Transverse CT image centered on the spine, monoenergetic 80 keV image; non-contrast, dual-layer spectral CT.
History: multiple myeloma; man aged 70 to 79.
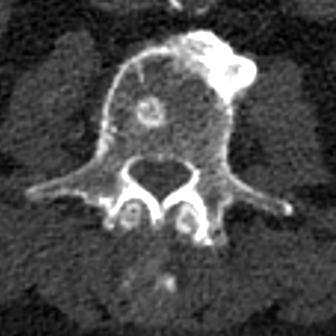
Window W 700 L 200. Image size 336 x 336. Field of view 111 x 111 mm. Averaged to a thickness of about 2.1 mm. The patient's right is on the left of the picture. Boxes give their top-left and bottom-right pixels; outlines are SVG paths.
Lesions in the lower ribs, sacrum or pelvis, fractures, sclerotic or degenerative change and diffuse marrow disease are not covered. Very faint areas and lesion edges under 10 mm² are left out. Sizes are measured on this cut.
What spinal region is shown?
Lumbar spine.
Levels in the slice: L2 and L3.
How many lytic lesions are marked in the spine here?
One osteolytic lesion.
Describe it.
- 7 mm osteolytic lesion, at x1=114 y1=109 x2=130 y2=129.